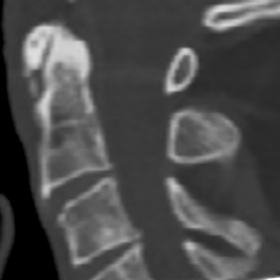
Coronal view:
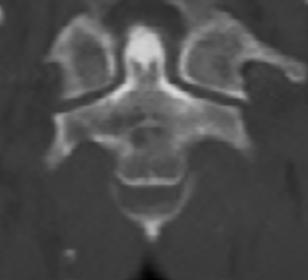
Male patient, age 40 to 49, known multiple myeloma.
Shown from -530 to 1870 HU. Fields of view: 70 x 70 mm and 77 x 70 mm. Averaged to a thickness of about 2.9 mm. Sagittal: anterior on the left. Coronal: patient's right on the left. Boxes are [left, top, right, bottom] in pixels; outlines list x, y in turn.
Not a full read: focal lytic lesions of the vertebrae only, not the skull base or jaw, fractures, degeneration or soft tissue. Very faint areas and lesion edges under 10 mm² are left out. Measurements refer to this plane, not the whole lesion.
Two enlarged CT reformats of a vertebra, sagittal then coronal, standard (polyenergetic) image; unenhanced low-dose dual-energy scan.
Cervical spine.
Centered on C2. Neighbors in view: C1, C3 and C4.
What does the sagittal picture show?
- Focal lytic lesion, 0.6 x 0.3 cm, at [50, 127, 69, 147].
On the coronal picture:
- Focal lytic lesion, 0.8 x 0.4 cm, seen as 2 separate areas, of which the first was measured, [132, 127, 161, 147] and [110, 113, 144, 126].